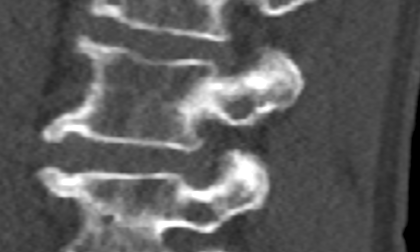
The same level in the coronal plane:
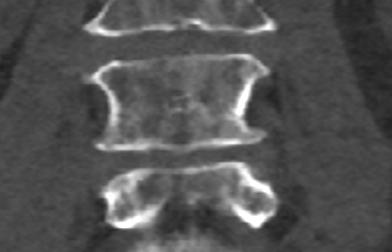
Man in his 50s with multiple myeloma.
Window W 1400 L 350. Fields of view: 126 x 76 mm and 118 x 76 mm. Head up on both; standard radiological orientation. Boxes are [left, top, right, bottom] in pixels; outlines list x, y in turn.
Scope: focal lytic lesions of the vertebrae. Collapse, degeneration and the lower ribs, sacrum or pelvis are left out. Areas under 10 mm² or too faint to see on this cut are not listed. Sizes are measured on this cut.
Two enlarged CT reformats of a vertebra, sagittal then coronal, conventional image; unenhanced low-dose dual-energy scan.
The pictures show the lumbar spine.
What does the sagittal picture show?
Partly shown focal osteolytic lesion, at [156, 0, 208, 28]. 27 x 20 mm focal osteolytic lesion, outline [125, 56, 137, 65, 163, 66, 157, 87, 148, 92, 150, 97, 168, 97, 160, 109, 162, 122, 159, 126, 166, 132, 163, 136, 141, 133, 151, 114, 148, 103, 132, 108, 124, 130, 100, 126, 107, 117, 107, 108, 101, 99, 115, 88, 108, 82, 107, 68]. Focal osteolytic lesion, 11 x 6 mm, outline [188, 67, 200, 67, 203, 72, 195, 70, 182, 93, 177, 94, 171, 89, 174, 71]. 10 x 7 mm focal osteolytic lesion, in 2 parts (size of the first), [133, 179, 161, 202] and [95, 185, 112, 200].
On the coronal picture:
Partly shown focal osteolytic lesion, in 2 parts, [105, 0, 142, 29] and [219, 0, 262, 27]. Focal osteolytic lesion, partly shown, at [171, 0, 196, 13]. 19 x 13 mm focal osteolytic lesion, in 3 parts (size of the first), outline [141, 78, 153, 78, 163, 82, 178, 80, 183, 85, 183, 94, 171, 98, 184, 102, 163, 102, 160, 105, 164, 112, 156, 133, 147, 133, 143, 130, 142, 116, 153, 113, 157, 107, 148, 100, 149, 89, 139, 79], [223, 60, 240, 85] and [200, 78, 216, 101]. 9 x 6 mm focal osteolytic lesion, in 2 parts (size of the first), [137, 174, 164, 199] and [170, 174, 187, 199].